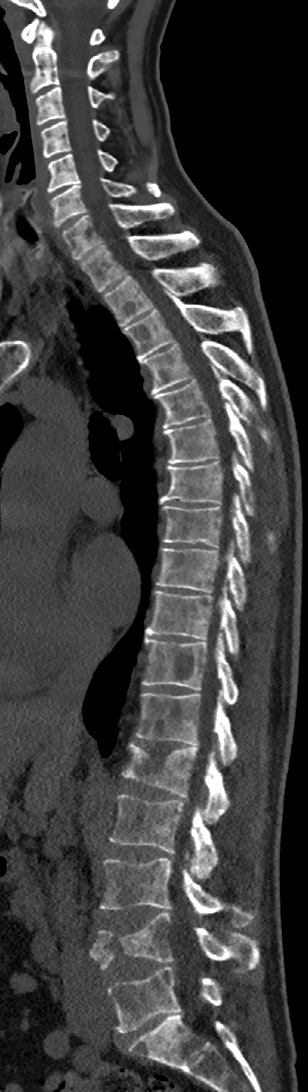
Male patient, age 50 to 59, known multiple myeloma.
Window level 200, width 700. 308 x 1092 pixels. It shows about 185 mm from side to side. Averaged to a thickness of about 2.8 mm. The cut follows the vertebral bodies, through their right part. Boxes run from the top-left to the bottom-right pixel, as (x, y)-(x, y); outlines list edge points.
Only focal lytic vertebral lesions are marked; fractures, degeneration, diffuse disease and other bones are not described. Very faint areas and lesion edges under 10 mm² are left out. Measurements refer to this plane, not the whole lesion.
Spine CT, sagittal reformat, virtual monoenergetic reconstruction at 80 keV; non-contrast, dual-layer spectral CT.
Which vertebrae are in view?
Levels shown: C1 to L5.
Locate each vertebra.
C1: (22, 19)-(104, 44); C2: (31, 24)-(118, 92); C3: (36, 86)-(113, 124); C4: (42, 120)-(110, 157); C5: (48, 150)-(116, 191); C6: (50, 179)-(156, 225); C7: (62, 204)-(173, 259); T1: (82, 231)-(198, 290); T2: (104, 264)-(218, 325); T3: (124, 297)-(250, 360); T4: (143, 341)-(266, 406); T5: (155, 370)-(267, 438); T6: (165, 405)-(252, 467); T7: (161, 456)-(253, 514); T8: (162, 495)-(249, 560); T9: (156, 543)-(246, 609); T10: (146, 588)-(238, 653); T11: (142, 637)-(238, 704); T12: (136, 694)-(237, 765); L1: (122, 744)-(229, 822); L2: (110, 795)-(218, 878); L3: (100, 855)-(251, 927); L4: (90, 914)-(258, 971); L5: (107, 967)-(221, 1032)
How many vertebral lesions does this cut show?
16 focal osteolytic lesions.
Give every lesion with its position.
- Focal osteolytic lesion, 8 by 7 mm, at (124, 302)-(135, 314).
- Focal osteolytic lesion, 7 by 3 mm, at (159, 276)-(168, 282).
- Focal osteolytic lesion, 9 by 5 mm, at (139, 325)-(149, 339).
- Focal osteolytic lesion, 10 by 6 mm, at (159, 370)-(169, 385).
- Focal osteolytic lesion, 6 by 3 mm, at (182, 526)-(187, 535).
- Focal osteolytic lesion, 9 by 6 mm, at (174, 553)-(184, 565).
- Focal osteolytic lesion, 5 by 4 mm, at (202, 598)-(209, 605).
- Focal osteolytic lesion, 18 by 12 mm, at (174, 652)-(193, 681).
- Focal osteolytic lesion, 8 by 5 mm, at (156, 720)-(163, 733).
- Focal osteolytic lesion, 19 by 10 mm, at (136, 757)-(164, 775).
- Focal osteolytic lesion, 8 by 5 mm, at (134, 813)-(144, 825).
- Focal osteolytic lesion, 22 by 16 mm, at (116, 879)-(151, 905).
- Focal osteolytic lesion, 14 by 10 mm, at (104, 937)-(125, 955).
- Focal osteolytic lesion, 20 by 12 mm, at (150, 917)-(169, 950).
- Focal osteolytic lesion, 11 by 6 mm, at (115, 986)-(126, 1004).
- Focal osteolytic lesion, 11 by 6 mm, seen as 2 separate areas, of which the first was measured, (151, 979)-(163, 995) and (164, 970)-(169, 983).